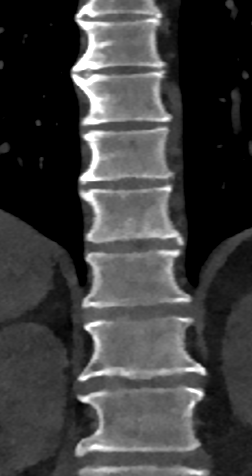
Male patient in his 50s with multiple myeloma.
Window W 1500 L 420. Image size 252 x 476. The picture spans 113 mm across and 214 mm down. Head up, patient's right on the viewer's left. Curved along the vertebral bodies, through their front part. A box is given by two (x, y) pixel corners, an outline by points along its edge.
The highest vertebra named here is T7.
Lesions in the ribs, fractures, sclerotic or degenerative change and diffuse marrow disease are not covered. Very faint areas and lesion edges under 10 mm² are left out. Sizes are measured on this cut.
Coronal CT reformat of the spine, virtual monoenergetic reconstruction at 40 keV; low-dose technique without contrast.
Levels shown: T7 to L3.
Levels:
T7: (79, 0)-(159, 15); T8: (73, 19)-(162, 70); T9: (73, 73)-(170, 123); T10: (80, 127)-(171, 181); T11: (82, 186)-(182, 242); T12: (82, 251)-(190, 307); L1: (77, 316)-(204, 379); L2: (75, 388)-(202, 454); L3: (79, 466)-(206, 475)
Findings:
No focal lytic lesion is marked on this image.